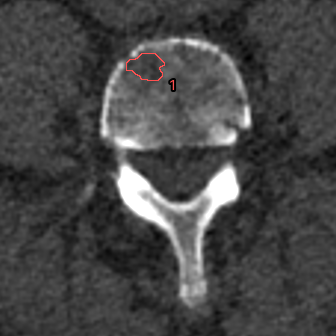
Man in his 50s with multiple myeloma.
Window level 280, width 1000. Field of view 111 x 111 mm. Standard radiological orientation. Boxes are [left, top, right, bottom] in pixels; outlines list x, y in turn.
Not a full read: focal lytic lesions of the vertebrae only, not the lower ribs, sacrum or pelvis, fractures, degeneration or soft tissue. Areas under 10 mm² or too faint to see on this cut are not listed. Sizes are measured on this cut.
Axial CT of the spine, zoomed in, conventional image; non-contrast, dual-layer spectral CT.
The slice lies in the lumbar spine.
The vertebra's cross-section is at [82, 36, 250, 304].
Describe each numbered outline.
1. 12 x 8 mm focal osteolytic lesion, outline [142, 54, 154, 54, 163, 63, 158, 67, 161, 75, 157, 79, 142, 78, 132, 69, 127, 69, 127, 63].